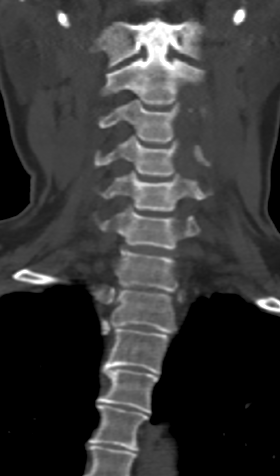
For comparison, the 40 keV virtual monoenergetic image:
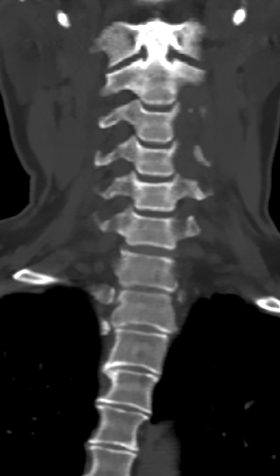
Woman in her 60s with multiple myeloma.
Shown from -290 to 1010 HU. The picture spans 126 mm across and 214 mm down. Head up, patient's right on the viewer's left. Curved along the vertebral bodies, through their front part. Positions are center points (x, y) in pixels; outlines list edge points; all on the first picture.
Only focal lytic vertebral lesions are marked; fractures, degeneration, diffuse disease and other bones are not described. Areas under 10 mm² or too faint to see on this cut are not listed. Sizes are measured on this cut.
First image: coronal CT reformat of the spine, conventional reconstruction; low-dose technique without contrast.
The image shows C1 to T5.
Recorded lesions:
No focal lytic lesion is marked on this image.